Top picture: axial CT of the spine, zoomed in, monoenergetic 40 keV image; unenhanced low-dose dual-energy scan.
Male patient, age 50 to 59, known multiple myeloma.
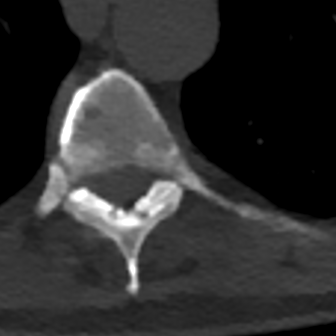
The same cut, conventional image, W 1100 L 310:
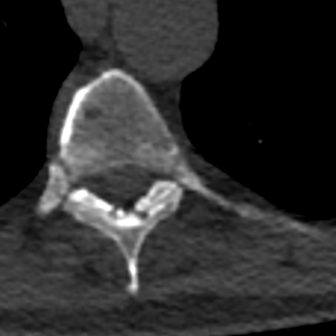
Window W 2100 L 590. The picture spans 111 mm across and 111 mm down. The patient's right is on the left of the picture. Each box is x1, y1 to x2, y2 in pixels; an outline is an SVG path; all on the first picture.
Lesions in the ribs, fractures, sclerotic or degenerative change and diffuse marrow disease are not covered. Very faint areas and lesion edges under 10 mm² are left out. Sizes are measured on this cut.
The slice lies in the thoracic spine.
Levels in the slice: T5 and T6.
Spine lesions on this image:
6 by 3 mm lytic lesion, at x1=85 y1=108 x2=101 y2=118.